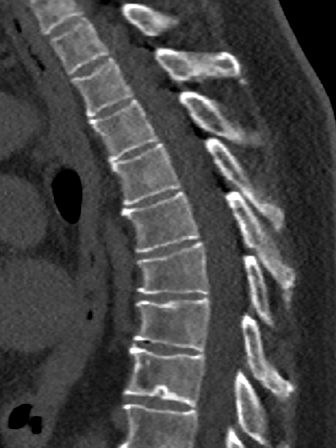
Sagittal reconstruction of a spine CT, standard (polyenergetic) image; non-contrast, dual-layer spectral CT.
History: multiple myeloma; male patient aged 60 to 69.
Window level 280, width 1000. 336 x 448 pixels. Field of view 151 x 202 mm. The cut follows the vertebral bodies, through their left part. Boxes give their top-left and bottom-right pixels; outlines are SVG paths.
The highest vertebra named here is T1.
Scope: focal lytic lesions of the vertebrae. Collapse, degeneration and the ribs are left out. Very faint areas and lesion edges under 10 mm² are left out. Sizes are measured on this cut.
Levels shown: T1 to T10.
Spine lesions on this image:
[{"label": "focal lytic lesion", "size": "10 x 5 mm", "location": "x1=139 y1=367 x2=149 y2=387"}]